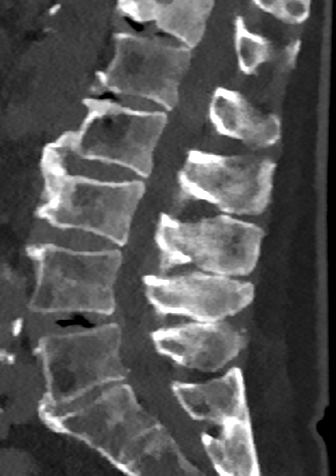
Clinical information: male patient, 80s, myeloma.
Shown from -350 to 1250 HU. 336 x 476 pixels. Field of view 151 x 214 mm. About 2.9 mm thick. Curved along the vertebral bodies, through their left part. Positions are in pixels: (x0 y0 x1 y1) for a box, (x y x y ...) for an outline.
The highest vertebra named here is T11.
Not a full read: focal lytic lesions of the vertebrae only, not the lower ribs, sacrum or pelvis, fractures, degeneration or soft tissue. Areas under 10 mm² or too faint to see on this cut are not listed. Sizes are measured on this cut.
Spine CT, sagittal reformat, 40 keV virtual monoenergetic image; low-dose technique without contrast.
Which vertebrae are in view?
Vertebrae in view: T11 to L5.
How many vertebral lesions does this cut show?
Five focal lytic lesions.
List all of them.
- Focal lytic lesion, 11 x 7 mm, at (125 52 143 73).
- Focal lytic lesion, 25 x 14 mm, outline (119 114 126 115 129 120 129 125 124 135 113 146 102 143 85 150 82 145 82 139 86 134 86 130 95 121 100 122 105 117 110 117 116 121).
- Focal lytic lesion, 14 x 10 mm, outline (78 185 90 186 100 193 94 200 93 206 76 206 73 204 71 198 78 189).
- Focal lytic lesion, 9 x 7 mm, at (37 287 52 306).
- Focal lytic lesion, 14 x 9 mm, outline (54 362 72 372 75 380 72 387 67 391 61 391 54 380 54 373 51 369 52 363).